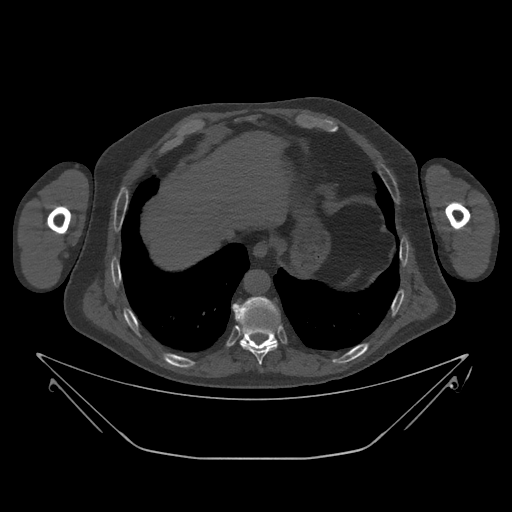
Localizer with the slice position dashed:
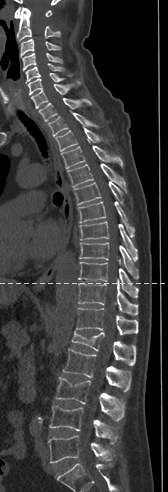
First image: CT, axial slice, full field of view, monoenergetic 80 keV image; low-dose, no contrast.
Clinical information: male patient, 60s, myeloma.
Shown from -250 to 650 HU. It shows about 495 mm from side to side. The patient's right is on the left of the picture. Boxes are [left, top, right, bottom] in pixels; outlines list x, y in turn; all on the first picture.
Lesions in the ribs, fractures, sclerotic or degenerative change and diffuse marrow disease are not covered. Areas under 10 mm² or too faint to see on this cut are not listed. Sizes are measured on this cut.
The slice cuts parts of T10 and T11.
Vertebra: [233, 297, 276, 347].
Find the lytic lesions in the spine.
No lytic lesion was outlined on this cut.